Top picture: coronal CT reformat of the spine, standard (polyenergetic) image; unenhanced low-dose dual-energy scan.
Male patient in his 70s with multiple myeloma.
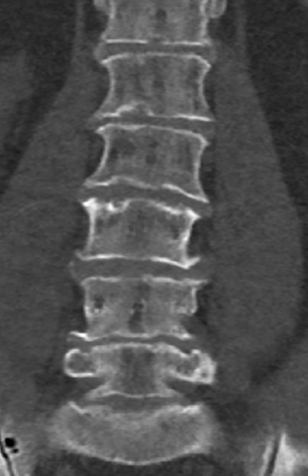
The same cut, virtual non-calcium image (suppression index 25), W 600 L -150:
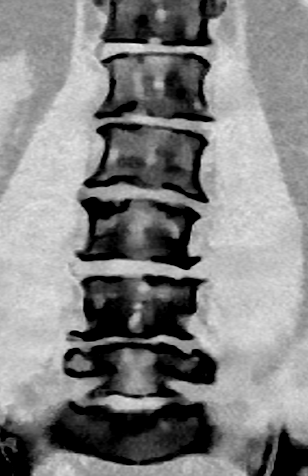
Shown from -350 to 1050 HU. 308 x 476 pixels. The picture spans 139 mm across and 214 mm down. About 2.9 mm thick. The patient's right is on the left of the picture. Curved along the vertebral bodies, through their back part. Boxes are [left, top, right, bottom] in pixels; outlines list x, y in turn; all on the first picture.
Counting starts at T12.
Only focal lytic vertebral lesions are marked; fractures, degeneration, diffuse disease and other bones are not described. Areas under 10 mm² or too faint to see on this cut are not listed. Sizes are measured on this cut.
The image shows T12 to L5.
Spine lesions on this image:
- 5 by 3 mm focal osteolytic lesion, at [116, 87, 123, 97].
- 12 by 5 mm focal osteolytic lesion, at [132, 69, 143, 95].
- 6 by 3 mm focal osteolytic lesion, in 2 parts (size of the first), [96, 220, 102, 232] and [107, 217, 115, 225].
- 13 by 7 mm focal osteolytic lesion, at [129, 304, 143, 331].